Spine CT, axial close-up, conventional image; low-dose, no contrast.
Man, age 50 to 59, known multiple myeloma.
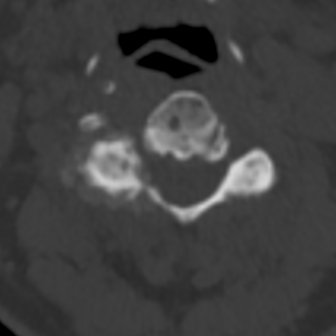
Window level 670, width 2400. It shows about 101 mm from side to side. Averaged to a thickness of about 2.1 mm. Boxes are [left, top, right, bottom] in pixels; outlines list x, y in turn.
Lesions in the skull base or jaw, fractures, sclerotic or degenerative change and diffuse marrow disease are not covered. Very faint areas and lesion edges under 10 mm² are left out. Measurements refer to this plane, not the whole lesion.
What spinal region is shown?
The slice lies in the cervical spine.
Levels in the slice: C3 and C4.
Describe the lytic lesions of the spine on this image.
No focal lytic lesion is marked on this image.